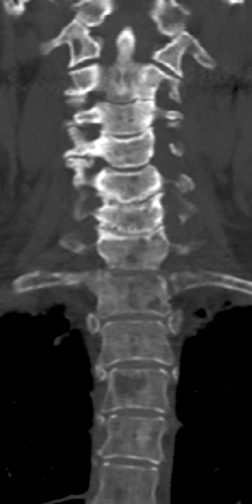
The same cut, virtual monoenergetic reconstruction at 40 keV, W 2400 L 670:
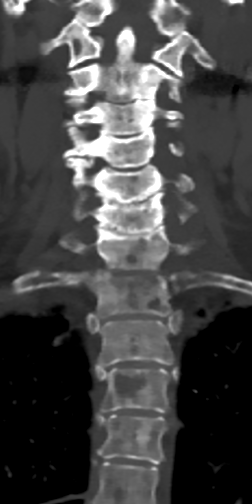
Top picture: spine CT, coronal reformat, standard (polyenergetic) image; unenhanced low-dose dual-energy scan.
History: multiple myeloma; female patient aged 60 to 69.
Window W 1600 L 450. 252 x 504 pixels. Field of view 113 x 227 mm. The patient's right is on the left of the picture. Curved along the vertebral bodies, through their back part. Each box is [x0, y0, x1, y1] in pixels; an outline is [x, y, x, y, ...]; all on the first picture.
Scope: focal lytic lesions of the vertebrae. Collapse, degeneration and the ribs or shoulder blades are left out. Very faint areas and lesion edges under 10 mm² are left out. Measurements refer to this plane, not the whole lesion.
Vertebrae in view: C1 to T5.
Recorded lesions:
| Finding | Size | Location |
|---|---|---|
| focal osteolytic lesion | 6 x 4 mm | [147, 299, 159, 308] |
| focal osteolytic lesion | 14 x 10 mm | [115, 374, 144, 395] |
| focal osteolytic lesion | 6 x 4 mm | [113, 488, 121, 500] |